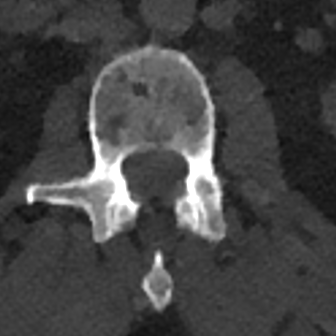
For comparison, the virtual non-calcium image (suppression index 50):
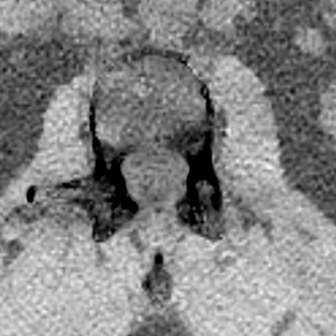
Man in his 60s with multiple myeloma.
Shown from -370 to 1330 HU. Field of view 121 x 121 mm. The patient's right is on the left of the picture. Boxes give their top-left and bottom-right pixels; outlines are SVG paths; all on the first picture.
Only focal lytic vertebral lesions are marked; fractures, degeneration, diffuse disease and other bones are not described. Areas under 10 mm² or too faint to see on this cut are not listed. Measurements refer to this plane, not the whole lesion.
First image: axial CT slice, enlarged on the vertebra, virtual monoenergetic reconstruction at 40 keV; low-dose technique without contrast.
Region: lumbar spine.
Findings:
Osteolytic lesion, 7 mm, at x1=133 y1=82 x2=147 y2=95.
Total: one osteolytic lesion.